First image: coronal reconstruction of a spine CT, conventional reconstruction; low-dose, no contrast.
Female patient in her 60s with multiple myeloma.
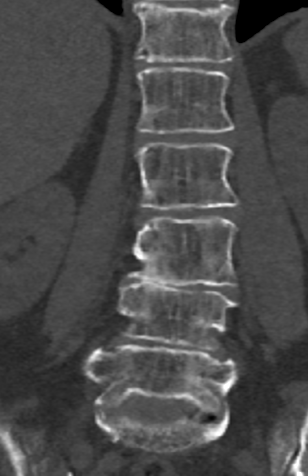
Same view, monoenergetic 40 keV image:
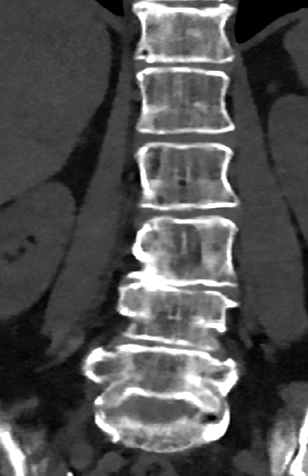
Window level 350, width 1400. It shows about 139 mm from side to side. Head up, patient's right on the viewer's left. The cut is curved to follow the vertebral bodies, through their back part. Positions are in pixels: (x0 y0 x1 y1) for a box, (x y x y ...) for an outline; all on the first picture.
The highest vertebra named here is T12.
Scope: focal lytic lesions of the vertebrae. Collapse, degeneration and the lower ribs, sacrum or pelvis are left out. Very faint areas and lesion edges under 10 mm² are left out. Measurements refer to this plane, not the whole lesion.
Levels shown: T12 to L5.
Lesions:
[{"label": "focal lytic lesion", "size": "6 by 3 mm", "location": "(147 83 153 94)"},
{"label": "focal lytic lesion", "size": "15 by 5 mm", "location": "(148 147 161 178)", "density": "mean about 0 HU"},
{"label": "focal lytic lesion", "size": "23 by 14 mm", "location": "(169 224 201 274)", "density": "mean about 30 HU"},
{"label": "focal lytic lesion", "size": "14 by 10 mm", "location": "seen as 3 separate areas, of which the first was measured, outline (167 304 191 305 192 308 196 310 188 316 189 321 187 325 183 325 180 322 180 308 177 308 175 314 171 314 171 310 168 308 170 306), (153 310 171 333) and (136 324 143 333)", "density": "mean about 40 HU"}]